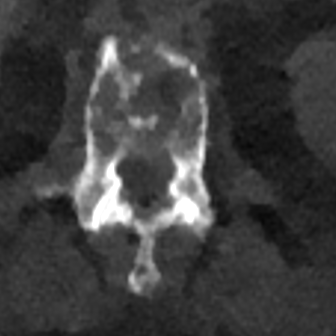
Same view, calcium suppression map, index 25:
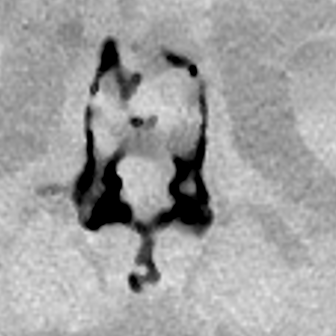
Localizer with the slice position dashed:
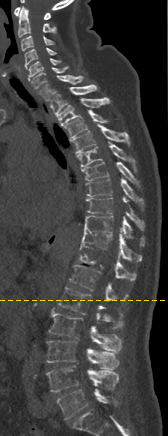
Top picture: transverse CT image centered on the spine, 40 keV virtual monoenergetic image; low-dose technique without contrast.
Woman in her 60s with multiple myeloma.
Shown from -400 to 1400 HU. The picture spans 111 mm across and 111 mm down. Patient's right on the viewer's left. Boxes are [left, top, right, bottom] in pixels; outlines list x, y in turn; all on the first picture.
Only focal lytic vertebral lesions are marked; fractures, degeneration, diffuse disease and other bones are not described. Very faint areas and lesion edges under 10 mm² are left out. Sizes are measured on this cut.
The slice cuts parts of T12 and L1.
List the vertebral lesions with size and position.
Lytic lesion, 35 x 23 mm, seen as 2 separate areas, of which the first was measured, outline [143, 50, 157, 58, 159, 71, 177, 69, 194, 82, 195, 87, 181, 101, 179, 115, 191, 121, 193, 108, 201, 117, 189, 140, 175, 126, 153, 150, 138, 144, 137, 133, 153, 130, 158, 117, 132, 114, 129, 98, 137, 93, 143, 75, 128, 69, 123, 60, 126, 54] and outline [106, 74, 111, 74, 118, 86, 116, 108, 124, 113, 121, 120, 110, 120, 105, 127, 116, 143, 111, 153, 102, 152, 96, 143, 91, 126, 102, 118, 101, 107, 93, 106, 90, 102, 99, 92, 99, 84].
Total: one lytic lesion.